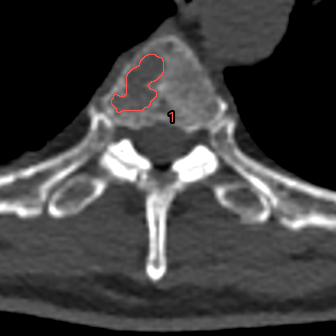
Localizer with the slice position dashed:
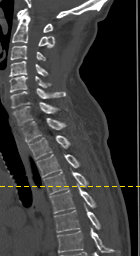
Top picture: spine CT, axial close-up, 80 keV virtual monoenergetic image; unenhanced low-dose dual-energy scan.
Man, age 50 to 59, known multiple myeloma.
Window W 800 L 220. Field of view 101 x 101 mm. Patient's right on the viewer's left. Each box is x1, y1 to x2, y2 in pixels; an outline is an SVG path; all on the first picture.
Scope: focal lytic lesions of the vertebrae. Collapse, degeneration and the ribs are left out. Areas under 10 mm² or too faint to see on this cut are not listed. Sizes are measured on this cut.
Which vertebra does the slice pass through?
The slice cuts parts of T4 and T5.
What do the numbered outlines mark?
1. 2.0 x 1.0 cm lytic lesion, outline M148 55H154L162 61L161 73L147 84L155 95L148 105L141 109L118 111L112 103L114 96L124 97L127 94L128 74Z.